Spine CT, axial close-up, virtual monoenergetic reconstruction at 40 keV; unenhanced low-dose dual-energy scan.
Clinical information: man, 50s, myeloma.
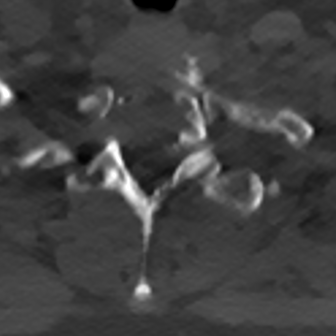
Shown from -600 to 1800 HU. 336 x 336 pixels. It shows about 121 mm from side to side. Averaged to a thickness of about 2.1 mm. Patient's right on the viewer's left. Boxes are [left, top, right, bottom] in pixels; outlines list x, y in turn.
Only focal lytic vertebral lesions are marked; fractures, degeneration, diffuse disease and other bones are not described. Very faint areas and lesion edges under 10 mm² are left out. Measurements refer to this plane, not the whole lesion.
Cervical and thoracic spine.
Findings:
60 by 43 mm focal lytic lesion, outline [119, 32, 157, 35, 183, 50, 185, 72, 169, 67, 157, 85, 177, 103, 188, 101, 191, 109, 183, 117, 191, 128, 135, 151, 123, 151, 115, 135, 107, 136, 85, 167, 87, 176, 102, 171, 93, 186, 68, 172, 75, 155, 46, 109, 76, 114, 96, 108, 100, 118, 110, 110, 114, 97, 108, 83, 75, 98, 63, 96, 62, 88, 79, 81].
In all, one focal lytic lesion on this image.